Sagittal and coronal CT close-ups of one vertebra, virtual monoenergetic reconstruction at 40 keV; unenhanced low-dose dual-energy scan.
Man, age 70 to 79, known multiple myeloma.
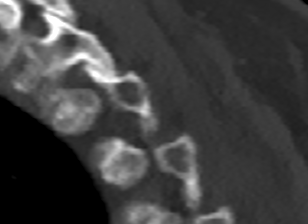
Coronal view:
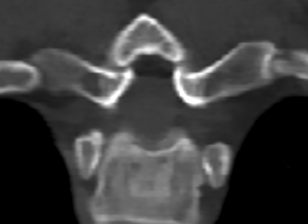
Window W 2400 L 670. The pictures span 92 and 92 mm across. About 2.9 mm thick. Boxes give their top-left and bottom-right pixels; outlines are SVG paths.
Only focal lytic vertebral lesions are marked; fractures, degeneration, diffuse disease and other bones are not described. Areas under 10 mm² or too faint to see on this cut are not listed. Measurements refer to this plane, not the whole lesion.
Region: cervical and thoracic spine.
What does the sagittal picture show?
[{"label": "osteolytic lesion", "size": "6 x 4 mm", "location": "x1=119 y1=85 x2=133 y2=103"}]
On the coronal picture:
[{"label": "osteolytic lesion", "size": "6 x 4 mm", "location": "x1=81 y1=75 x2=97 y2=92"}]
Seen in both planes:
The lesion at x1=119 y1=85 x2=133 y2=103 (sagittal) is the one at x1=81 y1=75 x2=97 y2=92 (coronal): 4 mm front to back, 5 mm side to side, 6 mm tall.